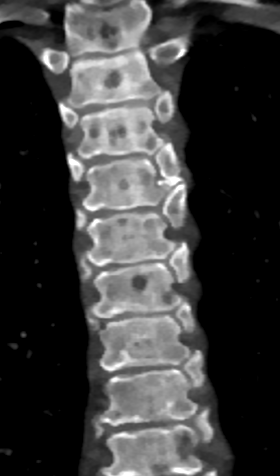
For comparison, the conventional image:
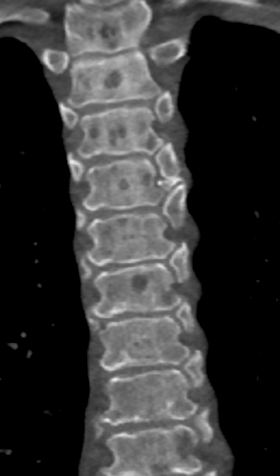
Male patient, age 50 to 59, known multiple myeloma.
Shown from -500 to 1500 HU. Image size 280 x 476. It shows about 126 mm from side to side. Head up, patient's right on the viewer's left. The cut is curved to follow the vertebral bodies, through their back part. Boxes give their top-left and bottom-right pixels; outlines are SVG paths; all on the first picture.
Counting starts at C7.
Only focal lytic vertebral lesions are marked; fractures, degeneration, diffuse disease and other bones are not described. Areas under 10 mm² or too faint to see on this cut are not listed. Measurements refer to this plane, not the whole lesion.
First image: coronal reconstruction of a spine CT, monoenergetic 40 keV image; unenhanced low-dose dual-energy scan.
The image shows C7 to T9.
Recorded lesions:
- Lytic lesion, 4 x 3 mm, at x1=90 y1=129 x2=97 y2=137.
- Lytic lesion, 5 x 3 mm, at x1=146 y1=138 x2=153 y2=148.
- Lytic lesion, 5 x 4 mm, at x1=142 y1=173 x2=150 y2=183.
- Lytic lesion, 6 x 5 mm, at x1=133 y1=278 x2=145 y2=289.
- Lytic lesion, 5 x 3 mm, at x1=163 y1=293 x2=170 y2=302.
- Lytic lesion, 12 x 8 mm, seen as 2 separate areas, of which the first was measured, x1=176 y1=433 x2=192 y2=460 and x1=152 y1=465 x2=167 y2=471.